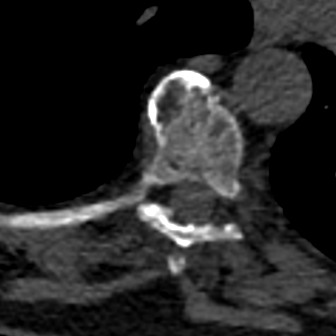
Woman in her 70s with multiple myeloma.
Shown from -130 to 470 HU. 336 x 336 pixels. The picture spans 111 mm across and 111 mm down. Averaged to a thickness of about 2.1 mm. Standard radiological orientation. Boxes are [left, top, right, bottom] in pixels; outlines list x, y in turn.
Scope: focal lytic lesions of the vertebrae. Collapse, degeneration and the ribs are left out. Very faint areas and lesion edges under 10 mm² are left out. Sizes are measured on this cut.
Axial CT slice, enlarged on the vertebra, standard (polyenergetic) image; non-contrast, dual-layer spectral CT.
The slice lies in the thoracic spine.
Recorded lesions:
Osteolytic lesion, 14 mm, at [157, 82, 183, 124]. Osteolytic lesion, 6 mm, at [211, 119, 226, 135].
In all, two osteolytic lesions on this image. Largest: 14 mm.